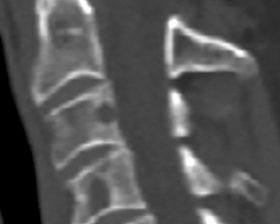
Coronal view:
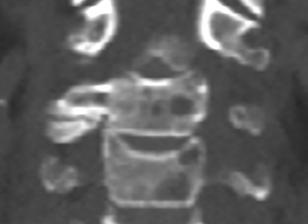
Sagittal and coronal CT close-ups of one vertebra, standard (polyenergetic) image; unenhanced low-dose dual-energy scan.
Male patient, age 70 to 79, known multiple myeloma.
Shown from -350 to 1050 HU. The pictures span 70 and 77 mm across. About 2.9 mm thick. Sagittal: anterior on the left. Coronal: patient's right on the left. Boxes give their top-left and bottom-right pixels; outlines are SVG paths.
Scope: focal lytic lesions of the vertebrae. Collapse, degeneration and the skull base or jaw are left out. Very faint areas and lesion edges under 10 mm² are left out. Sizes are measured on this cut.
The pictures show the cervical spine.
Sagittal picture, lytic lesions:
5 x 4 mm focal osteolytic lesion, at x1=98 y1=104 x2=117 y2=121. Focal osteolytic lesion, 10 x 5 mm, at x1=87 y1=178 x2=108 y2=215.
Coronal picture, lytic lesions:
Focal osteolytic lesion, 5 x 4 mm, at x1=171 y1=96 x2=189 y2=113. 8 x 6 mm focal osteolytic lesion, at x1=159 y1=175 x2=189 y2=200. 5 x 3 mm focal osteolytic lesion, at x1=181 y1=148 x2=200 y2=164.
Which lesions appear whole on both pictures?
Sagittal x1=98 y1=104 x2=117 y2=121 matches coronal x1=171 y1=96 x2=189 y2=113; AP 5 mm, transverse 5 mm, craniocaudal 4 mm.
The lesion at x1=87 y1=178 x2=108 y2=215 (sagittal) is the one at x1=159 y1=175 x2=189 y2=200 (coronal): 5 mm front to back, 8 mm side to side, 9 mm tall.